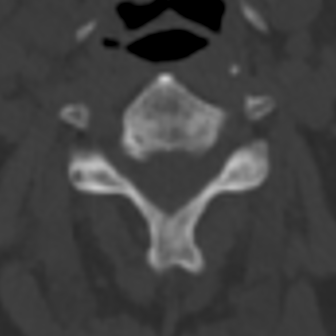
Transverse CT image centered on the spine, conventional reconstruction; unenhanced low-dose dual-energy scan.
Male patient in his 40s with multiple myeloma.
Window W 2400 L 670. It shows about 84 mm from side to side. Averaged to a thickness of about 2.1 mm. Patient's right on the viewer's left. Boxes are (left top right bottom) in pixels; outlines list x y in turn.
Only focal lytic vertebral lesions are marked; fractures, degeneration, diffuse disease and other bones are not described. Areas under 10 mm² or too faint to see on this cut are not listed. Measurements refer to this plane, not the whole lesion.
The slice lies in the cervical spine.
The vertebra's cross-section is at (61 73 273 271).
Spine lesions on this image:
No focal lytic lesion is marked on this image.